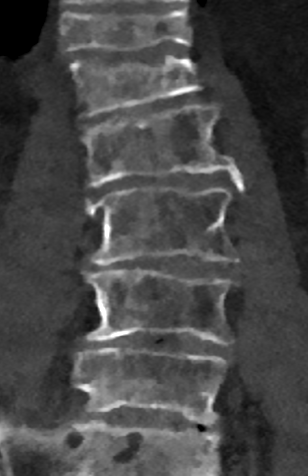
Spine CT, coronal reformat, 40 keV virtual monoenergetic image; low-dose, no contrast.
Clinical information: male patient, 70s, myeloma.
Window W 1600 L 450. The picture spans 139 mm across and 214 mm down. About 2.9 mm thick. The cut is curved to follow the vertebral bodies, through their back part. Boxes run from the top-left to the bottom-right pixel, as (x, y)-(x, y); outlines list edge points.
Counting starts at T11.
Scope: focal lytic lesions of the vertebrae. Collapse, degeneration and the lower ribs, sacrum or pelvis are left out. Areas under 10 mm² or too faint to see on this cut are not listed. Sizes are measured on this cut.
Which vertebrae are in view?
Levels shown: T11 to L5.
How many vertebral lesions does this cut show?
Nine lytic lesions.
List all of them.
6 x 6 mm lytic lesion, at (154, 22)-(167, 35).
14 x 6 mm lytic lesion, at (117, 78)-(147, 90).
6 x 4 mm lytic lesion, at (168, 70)-(179, 79).
14 x 10 mm lytic lesion, at (94, 141)-(116, 172).
23 x 13 mm lytic lesion, at (170, 114)-(198, 163).
30 x 16 mm lytic lesion, in 5 parts (size of the first), outline (219, 196) (221, 199) (217, 210) (218, 213) (215, 214) (214, 221) (202, 230) (194, 230) (186, 226) (181, 226) (181, 224) (187, 222) (186, 217) (182, 208) (177, 207) (172, 198) (168, 198) (164, 203) (156, 202) (158, 200) (157, 197) (179, 197) (185, 200) (186, 204) (201, 207) (203, 201) (211, 201) (214, 197), (112, 211)-(134, 234), (146, 236)-(184, 243), (213, 233)-(223, 243) and (159, 211)-(176, 214).
9 x 5 mm lytic lesion, at (113, 284)-(125, 303).
19 x 8 mm lytic lesion, at (193, 286)-(213, 327).
8 x 4 mm lytic lesion, at (193, 364)-(210, 373).